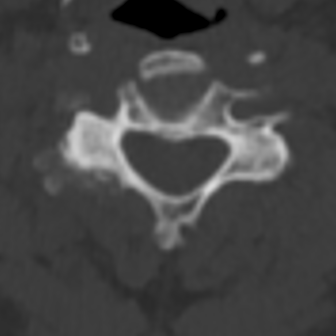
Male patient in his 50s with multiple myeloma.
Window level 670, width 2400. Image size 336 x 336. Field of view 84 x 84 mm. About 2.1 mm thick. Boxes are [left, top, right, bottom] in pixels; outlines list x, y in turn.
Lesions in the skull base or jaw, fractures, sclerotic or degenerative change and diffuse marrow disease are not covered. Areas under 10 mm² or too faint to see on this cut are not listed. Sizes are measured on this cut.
Transverse CT image centered on the spine, conventional reconstruction; non-contrast, dual-layer spectral CT.
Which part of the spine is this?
The slice lies in the cervical spine.
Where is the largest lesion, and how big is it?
No lytic lesion was outlined on this cut.